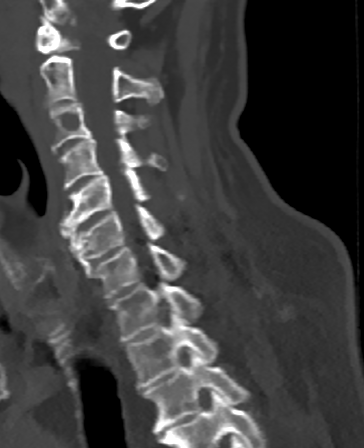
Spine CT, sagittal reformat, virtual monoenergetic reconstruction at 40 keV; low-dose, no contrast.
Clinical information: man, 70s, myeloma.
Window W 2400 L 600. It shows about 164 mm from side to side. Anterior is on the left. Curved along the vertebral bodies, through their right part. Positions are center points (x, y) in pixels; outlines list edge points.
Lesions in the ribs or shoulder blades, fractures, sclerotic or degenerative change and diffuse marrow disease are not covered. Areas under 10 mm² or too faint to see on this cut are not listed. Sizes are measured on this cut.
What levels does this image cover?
Levels shown: C1 to T4.
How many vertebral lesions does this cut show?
Three osteolytic lesions.
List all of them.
- Osteolytic lesion, 9 by 8 mm, at center (69, 121).
- Osteolytic lesion, 4 by 3 mm, at center (111, 265).
- Osteolytic lesion, 14 by 8 mm, outline (157, 339) (163, 340) (169, 347) (162, 357) (164, 360) (169, 360) (169, 365) (167, 367) (163, 365) (164, 363) (161, 358) (155, 356) (155, 352) (151, 346).